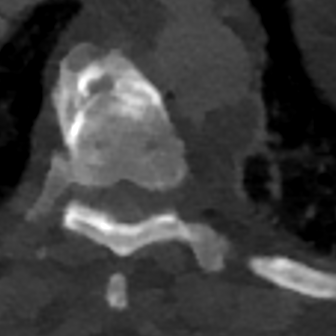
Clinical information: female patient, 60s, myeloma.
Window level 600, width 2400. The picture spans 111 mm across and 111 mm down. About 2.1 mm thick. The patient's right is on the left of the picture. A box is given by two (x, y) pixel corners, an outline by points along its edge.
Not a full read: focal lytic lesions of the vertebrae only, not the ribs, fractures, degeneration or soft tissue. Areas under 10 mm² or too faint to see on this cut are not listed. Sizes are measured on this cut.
Axial CT of the spine, zoomed in, virtual monoenergetic reconstruction at 40 keV; non-contrast, dual-layer spectral CT.
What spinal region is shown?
Thoracic spine.
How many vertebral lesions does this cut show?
Two focal lytic lesions.
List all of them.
8 x 5 mm focal lytic lesion, at (90, 76)-(112, 92).
5 x 3 mm focal lytic lesion, at (143, 141)-(157, 151).